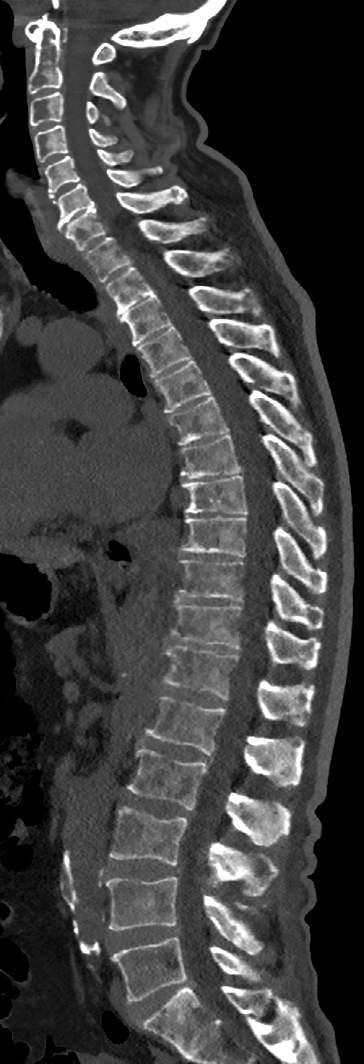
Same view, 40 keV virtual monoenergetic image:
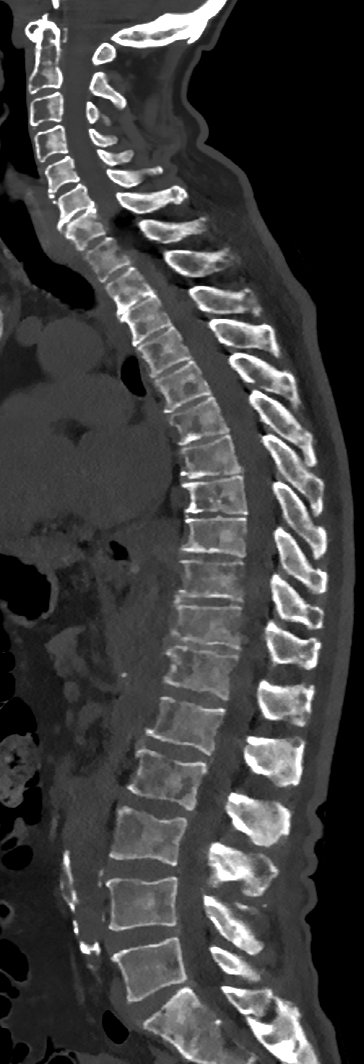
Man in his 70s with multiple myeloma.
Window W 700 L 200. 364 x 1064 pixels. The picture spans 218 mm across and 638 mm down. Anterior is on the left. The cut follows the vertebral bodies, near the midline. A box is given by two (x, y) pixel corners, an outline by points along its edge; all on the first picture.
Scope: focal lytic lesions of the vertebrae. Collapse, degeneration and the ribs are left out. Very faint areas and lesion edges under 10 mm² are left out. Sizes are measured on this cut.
First image: spine CT, sagittal reformat, monoenergetic 80 keV image; non-contrast, dual-layer spectral CT.
Levels shown: C1 to L5.
Spine lesions on this image:
- 14 x 9 mm osteolytic lesion, in 2 parts (size of the first), (32, 64)-(46, 86) and (40, 46)-(56, 61).
- 14 x 9 mm osteolytic lesion, at (34, 99)-(49, 119).
- 13 x 6 mm osteolytic lesion, at (39, 135)-(49, 156).
- 8 x 6 mm osteolytic lesion, at (76, 229)-(85, 239).
- 6 x 4 mm osteolytic lesion, at (98, 269)-(106, 275).
- 13 x 6 mm osteolytic lesion, at (128, 281)-(148, 291).
- 6 x 5 mm osteolytic lesion, at (138, 324)-(145, 333).
- 9 x 6 mm osteolytic lesion, at (150, 344)-(160, 358).
- 9 x 5 mm osteolytic lesion, at (169, 389)-(179, 400).
- 10 x 7 mm osteolytic lesion, at (184, 383)-(197, 394).
- 5 x 4 mm osteolytic lesion, at (174, 416)-(181, 423).
- 9 x 7 mm osteolytic lesion, at (189, 417)-(201, 431).
- 7 x 5 mm osteolytic lesion, at (187, 451)-(194, 461).
- 5 x 3 mm osteolytic lesion, at (311, 482)-(315, 490).
- 14 x 9 mm osteolytic lesion, in 2 parts (size of the first), (195, 487)-(210, 508) and (216, 486)-(221, 494).
- 9 x 5 mm osteolytic lesion, at (190, 563)-(198, 577).
- 7 x 5 mm osteolytic lesion, at (220, 566)-(230, 574).
- 8 x 5 mm osteolytic lesion, at (236, 565)-(243, 577).
- 7 x 6 mm osteolytic lesion, at (309, 611)-(318, 622).
- 15 x 13 mm osteolytic lesion, at (182, 651)-(206, 674).
- 16 x 7 mm osteolytic lesion, at (158, 711)-(173, 732).
- 4 x 3 mm osteolytic lesion, at (293, 742)-(298, 746).